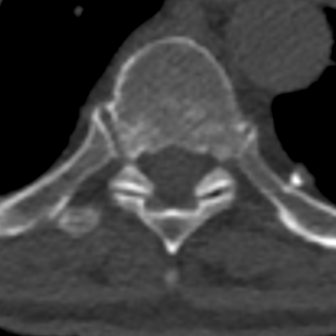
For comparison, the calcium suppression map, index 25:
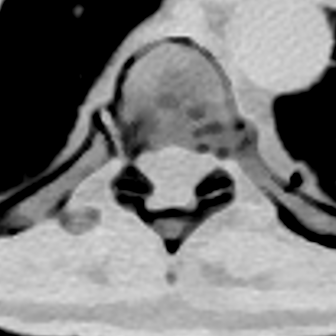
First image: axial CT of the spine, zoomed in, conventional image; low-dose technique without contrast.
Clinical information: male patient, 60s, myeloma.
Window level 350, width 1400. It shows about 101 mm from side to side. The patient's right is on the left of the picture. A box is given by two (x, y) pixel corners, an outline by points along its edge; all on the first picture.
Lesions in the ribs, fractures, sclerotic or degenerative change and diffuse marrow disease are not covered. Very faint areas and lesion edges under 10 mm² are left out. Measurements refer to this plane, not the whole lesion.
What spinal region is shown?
Thoracic spine.
Levels in the slice: T7 and T8.
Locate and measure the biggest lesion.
No lytic lesion is recorded on this cut.